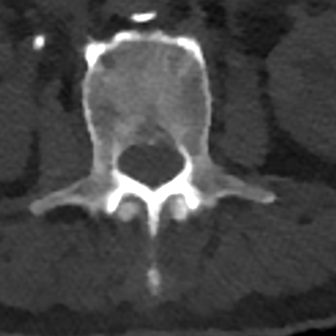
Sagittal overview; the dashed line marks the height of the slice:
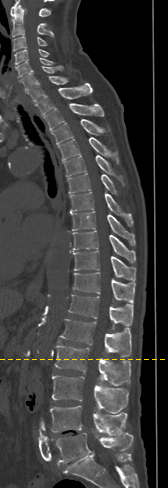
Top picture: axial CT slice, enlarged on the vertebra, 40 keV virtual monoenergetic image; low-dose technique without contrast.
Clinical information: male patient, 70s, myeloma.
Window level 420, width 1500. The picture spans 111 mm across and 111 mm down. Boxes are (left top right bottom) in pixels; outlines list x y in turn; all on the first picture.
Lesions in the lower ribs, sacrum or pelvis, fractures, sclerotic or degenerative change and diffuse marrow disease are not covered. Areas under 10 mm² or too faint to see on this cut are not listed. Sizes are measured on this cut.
The slice cuts parts of L1 and L2.
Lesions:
5 x 4 mm focal lytic lesion, at (102 52 114 67).